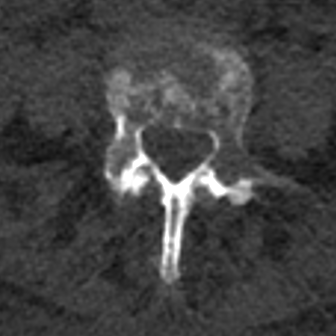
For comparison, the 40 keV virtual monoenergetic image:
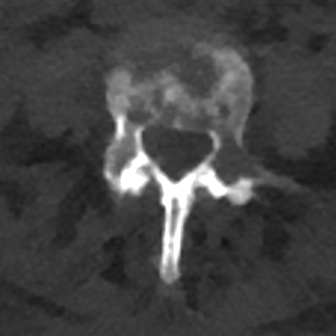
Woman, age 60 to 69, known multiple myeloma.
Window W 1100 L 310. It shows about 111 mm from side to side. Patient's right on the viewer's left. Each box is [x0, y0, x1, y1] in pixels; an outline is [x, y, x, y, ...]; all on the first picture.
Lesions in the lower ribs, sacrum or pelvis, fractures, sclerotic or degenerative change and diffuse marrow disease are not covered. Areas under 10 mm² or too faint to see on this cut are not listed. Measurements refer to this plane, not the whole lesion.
First image: transverse CT image centered on the spine, standard (polyenergetic) image; unenhanced low-dose dual-energy scan.
Region: lumbar spine.
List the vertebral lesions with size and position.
| Label | Size on this cut | Position |
|---|---|---|
| focal lytic lesion | 8 x 7 mm | outline [141, 101, 144, 103, 142, 109, 149, 114, 149, 118, 142, 124, 135, 124, 127, 117, 127, 112] |
| focal lytic lesion | 7 x 4 mm | [163, 105, 176, 124] |
| focal lytic lesion | 8 x 6 mm | in 3 parts (size of the first), outline [202, 111, 212, 118, 215, 127, 213, 130, 203, 130, 192, 125, 193, 119], [222, 126, 233, 146] and [219, 104, 229, 118] |